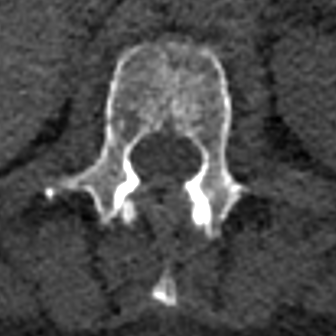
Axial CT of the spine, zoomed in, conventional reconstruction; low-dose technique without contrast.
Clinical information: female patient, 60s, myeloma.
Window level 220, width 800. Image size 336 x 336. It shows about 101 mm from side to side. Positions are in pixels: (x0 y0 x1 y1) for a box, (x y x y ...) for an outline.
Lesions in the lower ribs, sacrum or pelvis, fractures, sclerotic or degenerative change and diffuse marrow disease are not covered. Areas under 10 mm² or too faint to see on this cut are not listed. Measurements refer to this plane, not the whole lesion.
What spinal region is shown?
Region: thoracic and lumbar spine.
Levels in the slice: T12 and L1.
The vertebra's cross-section is at (46 42 243 236).
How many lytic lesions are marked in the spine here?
Two osteolytic lesions.
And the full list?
6 x 4 mm osteolytic lesion, at (127 115 139 135).
6 x 4 mm osteolytic lesion, at (200 62 217 77).